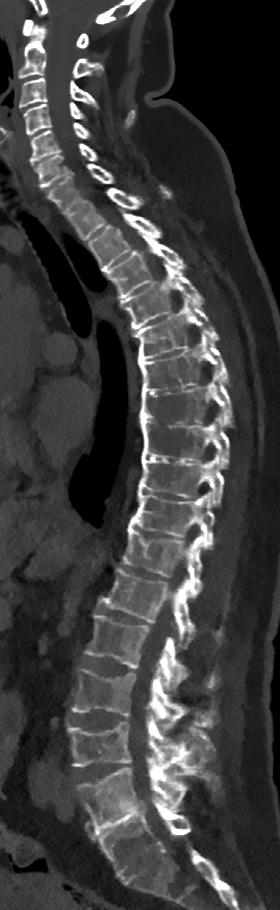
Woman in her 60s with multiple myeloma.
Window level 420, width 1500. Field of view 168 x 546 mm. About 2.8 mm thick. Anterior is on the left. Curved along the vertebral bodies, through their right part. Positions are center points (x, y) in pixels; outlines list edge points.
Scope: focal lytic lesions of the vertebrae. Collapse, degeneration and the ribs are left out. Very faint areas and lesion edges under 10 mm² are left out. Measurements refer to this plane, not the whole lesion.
Spine CT, sagittal reformat, monoenergetic 40 keV image; unenhanced low-dose dual-energy scan.
Levels shown: C1 to L5.
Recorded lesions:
Osteolytic lesion, 10 mm, at center (130, 277). Osteolytic lesion, 28 mm, in 2 parts (size of the first), outline (151, 426) (171, 430) (183, 429) (186, 436) (193, 437) (193, 444) (189, 447) (181, 448) (179, 455) (163, 453) (161, 450) (150, 445) (149, 431) and outline (160, 396) (183, 396) (187, 401) (183, 412) (184, 416) (177, 420) (157, 419) (149, 410) (147, 399) (154, 398) (157, 400). 20 mm osteolytic lesion, at center (165, 474). Osteolytic lesion, 7 mm, at center (167, 510). 12 mm osteolytic lesion, at center (84, 747). Osteolytic lesion, 10 mm, at center (93, 807).
In all, six osteolytic lesions on this image. The largest measures 28 mm.